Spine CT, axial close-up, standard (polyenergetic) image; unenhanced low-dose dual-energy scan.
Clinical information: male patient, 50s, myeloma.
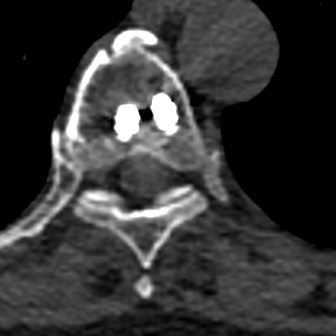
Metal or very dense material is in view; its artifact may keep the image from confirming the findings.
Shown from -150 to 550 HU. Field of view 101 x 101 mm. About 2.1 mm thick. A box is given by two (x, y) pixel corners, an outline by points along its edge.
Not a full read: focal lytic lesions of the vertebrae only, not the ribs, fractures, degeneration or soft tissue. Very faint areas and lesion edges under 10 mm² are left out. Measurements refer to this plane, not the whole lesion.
Thoracic spine.
The slice cuts parts of T6 and T7.
Findings:
No lytic lesion was outlined on this cut.